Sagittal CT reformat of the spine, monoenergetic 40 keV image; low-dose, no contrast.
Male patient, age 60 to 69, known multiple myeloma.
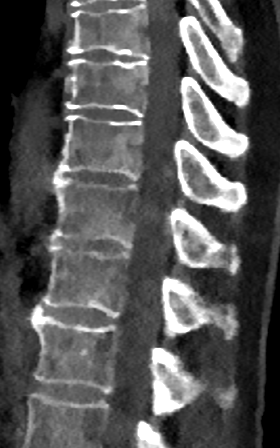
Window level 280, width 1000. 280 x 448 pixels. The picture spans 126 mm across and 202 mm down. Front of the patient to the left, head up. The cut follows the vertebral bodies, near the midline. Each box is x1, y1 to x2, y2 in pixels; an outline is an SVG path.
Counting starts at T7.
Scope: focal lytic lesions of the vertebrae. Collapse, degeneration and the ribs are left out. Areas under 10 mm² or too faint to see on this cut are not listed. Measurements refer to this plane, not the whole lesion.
Vertebrae in view: T7 to L2.
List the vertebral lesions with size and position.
[{"label": "focal osteolytic lesion", "size": "0.7 x 0.4 cm", "location": "x1=97 y1=342 x2=111 y2=351"}]